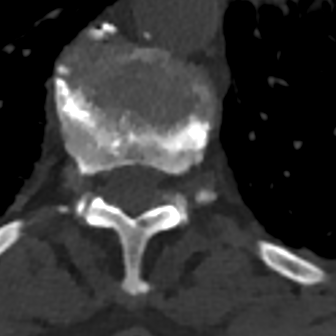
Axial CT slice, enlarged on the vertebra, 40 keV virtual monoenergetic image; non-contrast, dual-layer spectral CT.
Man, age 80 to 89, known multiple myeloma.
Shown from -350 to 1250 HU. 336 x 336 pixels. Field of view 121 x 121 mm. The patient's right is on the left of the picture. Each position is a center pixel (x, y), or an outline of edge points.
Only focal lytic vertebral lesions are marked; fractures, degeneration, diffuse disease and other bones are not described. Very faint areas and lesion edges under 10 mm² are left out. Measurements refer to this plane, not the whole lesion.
Region: thoracic spine.
Level: T11.
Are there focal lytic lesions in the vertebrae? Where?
No lytic lesion is recorded on this cut.